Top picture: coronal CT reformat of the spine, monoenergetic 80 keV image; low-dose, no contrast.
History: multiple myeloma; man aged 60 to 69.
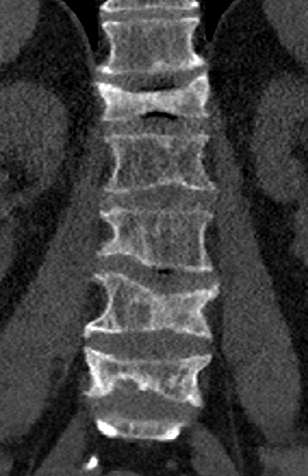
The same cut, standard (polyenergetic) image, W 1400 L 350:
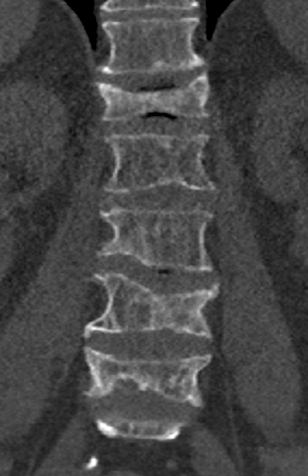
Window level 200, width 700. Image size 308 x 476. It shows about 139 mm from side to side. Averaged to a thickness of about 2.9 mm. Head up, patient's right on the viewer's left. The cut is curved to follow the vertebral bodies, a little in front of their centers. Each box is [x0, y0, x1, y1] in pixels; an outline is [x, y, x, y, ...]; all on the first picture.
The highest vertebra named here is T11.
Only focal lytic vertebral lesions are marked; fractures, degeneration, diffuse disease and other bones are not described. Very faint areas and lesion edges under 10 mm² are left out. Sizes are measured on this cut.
The image shows T11 to L5.
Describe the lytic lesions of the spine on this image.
Focal lytic lesion, 24 by 12 mm, in 3 parts (size of the first), outline [186, 213, 193, 213, 195, 215, 201, 213, 203, 215, 203, 222, 201, 218, 199, 219, 199, 257, 196, 264, 189, 264, 189, 244, 186, 240, 183, 241, 184, 227, 181, 221, 176, 221, 177, 215, 180, 214, 183, 218], outline [144, 212, 152, 217, 157, 214, 157, 221, 151, 225, 144, 219, 125, 232, 124, 216, 127, 215, 125, 219, 130, 222, 132, 215, 142, 214] and [164, 243, 175, 259]. Focal lytic lesion, 21 by 8 mm, in 2 parts (size of the first), outline [120, 279, 131, 288, 131, 297, 129, 293, 125, 294, 125, 312, 123, 314, 122, 325, 117, 321, 117, 314, 113, 309, 113, 298, 115, 292, 119, 288] and outline [139, 302, 148, 305, 151, 316, 148, 324, 139, 323, 135, 328, 134, 306, 135, 303]. 5 by 3 mm focal lytic lesion, at [109, 366, 119, 372]. 16 by 11 mm focal lytic lesion, in 2 parts (size of the first), outline [146, 363, 150, 365, 164, 363, 168, 366, 174, 364, 177, 368, 175, 373, 169, 377, 168, 381, 165, 380, 164, 385, 161, 386, 161, 383, 157, 378, 155, 381, 151, 374, 146, 374, 145, 368, 142, 367] and [165, 387, 175, 394].
Summary: four focal lytic lesions. The largest measures 24 by 12 mm.